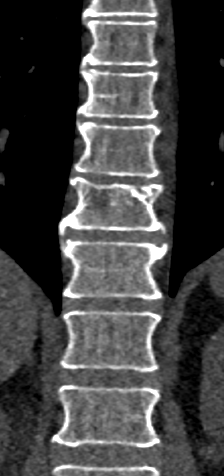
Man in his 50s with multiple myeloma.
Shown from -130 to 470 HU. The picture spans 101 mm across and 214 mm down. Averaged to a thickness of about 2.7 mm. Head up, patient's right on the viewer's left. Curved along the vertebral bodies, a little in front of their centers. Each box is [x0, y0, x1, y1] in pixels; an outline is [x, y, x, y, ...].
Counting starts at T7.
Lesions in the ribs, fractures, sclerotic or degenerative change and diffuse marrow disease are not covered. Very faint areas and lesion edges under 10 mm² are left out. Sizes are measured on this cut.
Spine CT, coronal reformat, conventional image; non-contrast, dual-layer spectral CT.
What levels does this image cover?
The image shows T7 to L3.
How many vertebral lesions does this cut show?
Three lytic lesions.
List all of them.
10 by 6 mm lytic lesion, at [110, 31, 123, 53].
12 by 6 mm lytic lesion, at [130, 81, 146, 105].
12 by 10 mm lytic lesion, at [87, 188, 108, 211].